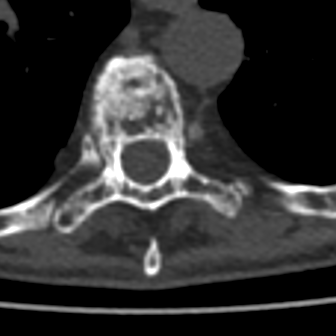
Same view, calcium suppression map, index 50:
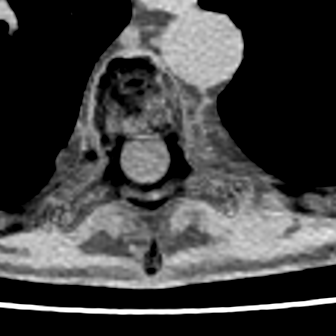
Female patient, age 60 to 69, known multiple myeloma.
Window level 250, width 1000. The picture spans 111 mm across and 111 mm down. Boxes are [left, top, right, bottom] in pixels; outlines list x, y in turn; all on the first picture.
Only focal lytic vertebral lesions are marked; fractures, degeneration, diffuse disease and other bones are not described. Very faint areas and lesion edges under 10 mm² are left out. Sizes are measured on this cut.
First image: axial CT of the spine, zoomed in, conventional image; non-contrast, dual-layer spectral CT.
The slice lies in the thoracic spine.
The slice cuts parts of T6 and T7.
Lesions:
- 15 x 6 mm focal lytic lesion, outline [150, 110, 163, 115, 164, 121, 145, 126, 134, 134, 130, 134, 121, 125, 122, 121, 137, 121, 144, 118].